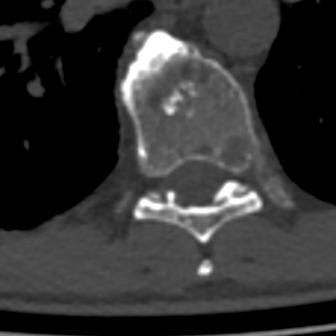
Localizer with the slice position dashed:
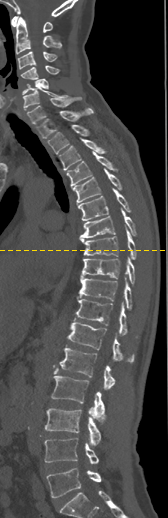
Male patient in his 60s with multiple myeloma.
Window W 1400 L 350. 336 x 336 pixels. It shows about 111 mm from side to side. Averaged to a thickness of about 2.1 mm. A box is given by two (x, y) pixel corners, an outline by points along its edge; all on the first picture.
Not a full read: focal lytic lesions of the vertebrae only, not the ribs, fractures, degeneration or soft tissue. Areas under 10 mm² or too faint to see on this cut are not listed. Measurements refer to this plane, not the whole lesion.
First image: transverse CT image centered on the spine, standard (polyenergetic) image; low-dose technique without contrast.
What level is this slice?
Level: T8.
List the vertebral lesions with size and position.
Focal osteolytic lesion, 10 mm, at (180, 63)-(208, 82); mean about 30 HU.
Focal osteolytic lesion, 5 mm, at (198, 145)-(211, 153).
Focal osteolytic lesion, 11 mm, at (221, 136)-(247, 164); mean about 60 HU.